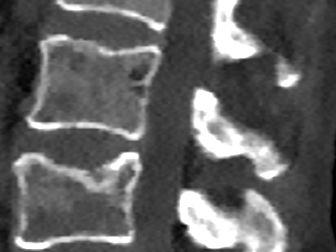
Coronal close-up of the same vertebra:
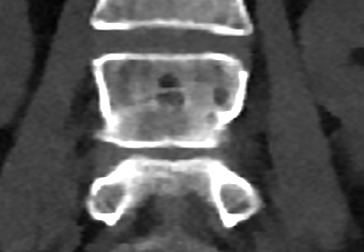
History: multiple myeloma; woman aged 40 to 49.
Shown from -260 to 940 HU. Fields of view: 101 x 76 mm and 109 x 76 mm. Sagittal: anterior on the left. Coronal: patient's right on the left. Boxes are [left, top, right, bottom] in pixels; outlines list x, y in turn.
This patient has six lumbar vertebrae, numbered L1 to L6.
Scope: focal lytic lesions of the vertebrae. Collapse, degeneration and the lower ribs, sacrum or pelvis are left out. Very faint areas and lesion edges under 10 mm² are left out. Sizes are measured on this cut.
Sagittal and coronal CT close-ups of one vertebra, virtual monoenergetic reconstruction at 40 keV; non-contrast, dual-layer spectral CT.
Region: lumbar spine.
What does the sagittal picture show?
Osteolytic lesion, 6 x 4 mm, at [129, 66, 147, 79].
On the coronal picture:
Osteolytic lesion, 8 x 4 mm, seen as 2 separate areas, of which the first was measured, [158, 92, 183, 104] and [158, 74, 177, 87].
Osteolytic lesion, 5 x 4 mm, at [214, 88, 227, 104].